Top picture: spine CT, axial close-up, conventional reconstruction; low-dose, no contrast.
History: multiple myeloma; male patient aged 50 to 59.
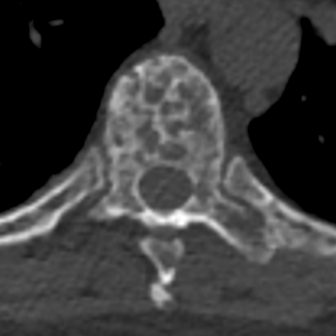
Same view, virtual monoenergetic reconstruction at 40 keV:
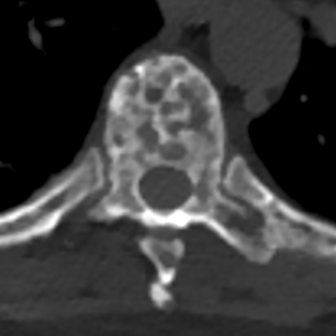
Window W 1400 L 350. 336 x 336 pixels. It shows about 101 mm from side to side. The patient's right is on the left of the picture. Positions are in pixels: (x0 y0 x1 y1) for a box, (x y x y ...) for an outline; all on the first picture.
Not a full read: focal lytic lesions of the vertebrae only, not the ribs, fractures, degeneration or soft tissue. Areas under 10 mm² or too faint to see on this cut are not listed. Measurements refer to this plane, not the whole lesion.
Thoracic spine.
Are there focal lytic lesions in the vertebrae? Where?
1.5 x 1.1 cm focal lytic lesion, in 3 parts (size of the first), outline (182 87 189 89 194 97 199 99 200 106 206 110 208 117 201 130 182 127 176 136 172 136 168 131 169 125 174 121 186 123 191 115 191 103 182 97), outline (146 122 150 122 151 128 157 132 157 142 153 149 149 149 139 135 139 129) and outline (173 144 180 145 186 152 179 159 166 159 160 148). Focal lytic lesion, 0.5 x 0.4 cm, at (145 89 161 101).
Summary: two focal lytic lesions. The largest measures 1.5 x 1.1 cm.